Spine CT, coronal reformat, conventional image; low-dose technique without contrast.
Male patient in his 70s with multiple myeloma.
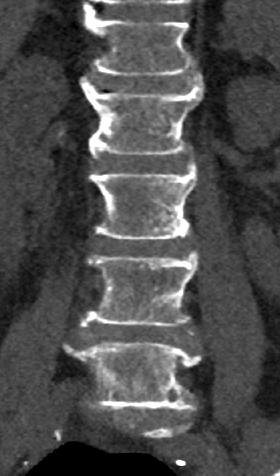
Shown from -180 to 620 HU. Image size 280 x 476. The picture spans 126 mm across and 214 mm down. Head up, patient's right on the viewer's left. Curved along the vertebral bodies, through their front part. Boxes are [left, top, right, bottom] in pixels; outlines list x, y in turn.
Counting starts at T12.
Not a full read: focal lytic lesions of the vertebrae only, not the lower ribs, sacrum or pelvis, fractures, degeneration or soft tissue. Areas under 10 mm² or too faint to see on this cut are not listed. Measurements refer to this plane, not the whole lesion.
Vertebrae in view: T12 to L5.
Findings:
No lytic lesion is recorded on this cut.